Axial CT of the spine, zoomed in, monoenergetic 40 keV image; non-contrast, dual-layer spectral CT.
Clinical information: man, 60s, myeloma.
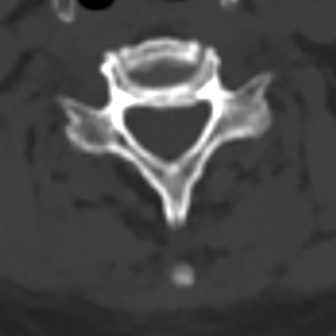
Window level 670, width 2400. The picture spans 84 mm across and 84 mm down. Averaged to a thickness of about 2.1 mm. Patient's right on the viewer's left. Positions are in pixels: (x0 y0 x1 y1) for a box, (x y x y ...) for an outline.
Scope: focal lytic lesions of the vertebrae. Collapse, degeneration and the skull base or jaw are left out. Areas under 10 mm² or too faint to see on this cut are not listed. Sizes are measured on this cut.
Region: cervical spine.
Vertebra: (60 49 270 222).
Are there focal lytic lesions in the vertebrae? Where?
No lytic lesion was outlined on this cut.